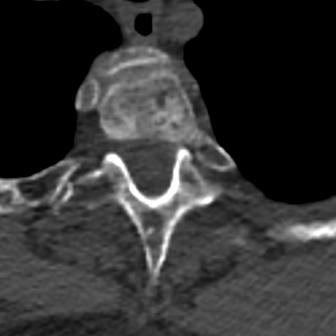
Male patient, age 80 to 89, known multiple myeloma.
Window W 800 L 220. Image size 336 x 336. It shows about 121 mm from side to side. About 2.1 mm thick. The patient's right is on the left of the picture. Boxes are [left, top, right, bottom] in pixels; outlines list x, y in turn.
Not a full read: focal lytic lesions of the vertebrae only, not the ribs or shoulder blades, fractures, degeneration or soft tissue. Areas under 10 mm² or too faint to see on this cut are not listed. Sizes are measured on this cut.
Axial CT of the spine, zoomed in, standard (polyenergetic) image; unenhanced low-dose dual-energy scan.
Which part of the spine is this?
Thoracic spine.
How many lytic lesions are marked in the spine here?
One focal lytic lesion.
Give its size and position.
6 x 4 mm focal lytic lesion, at [155, 90, 167, 105].